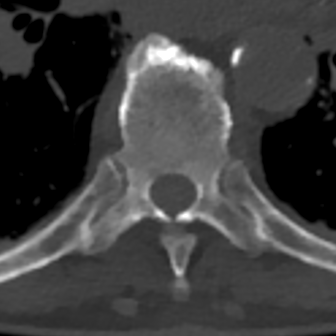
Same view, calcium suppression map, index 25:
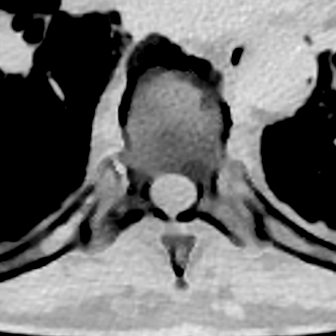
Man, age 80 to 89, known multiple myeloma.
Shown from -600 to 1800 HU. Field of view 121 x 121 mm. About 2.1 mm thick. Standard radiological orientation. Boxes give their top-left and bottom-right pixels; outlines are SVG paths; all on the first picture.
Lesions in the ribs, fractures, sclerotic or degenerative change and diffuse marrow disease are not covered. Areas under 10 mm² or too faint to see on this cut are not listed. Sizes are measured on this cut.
First image: transverse CT image centered on the spine, monoenergetic 40 keV image; low-dose, no contrast.
The slice lies in the thoracic spine.
The slice cuts parts of T8 and T9.
Findings:
No lytic lesion is recorded on this cut.